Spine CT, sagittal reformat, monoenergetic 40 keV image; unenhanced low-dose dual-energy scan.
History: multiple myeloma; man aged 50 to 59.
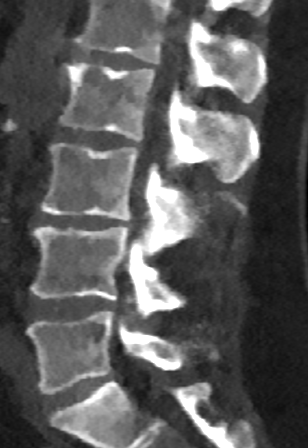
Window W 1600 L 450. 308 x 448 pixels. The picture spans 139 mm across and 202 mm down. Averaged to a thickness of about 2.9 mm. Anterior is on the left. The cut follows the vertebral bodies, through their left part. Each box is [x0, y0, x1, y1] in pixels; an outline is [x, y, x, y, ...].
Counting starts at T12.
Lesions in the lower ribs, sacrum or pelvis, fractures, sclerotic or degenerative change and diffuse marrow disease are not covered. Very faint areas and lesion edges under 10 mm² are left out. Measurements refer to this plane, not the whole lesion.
The image shows T12 to L5.
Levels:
T12: [210, 0, 272, 15]
L1: [75, 0, 265, 102]
L2: [60, 63, 259, 182]
L3: [41, 143, 233, 253]
L4: [30, 228, 181, 315]
L5: [27, 312, 183, 392]
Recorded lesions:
- Osteolytic lesion, 10 x 6 mm, at [91, 323, 104, 343].